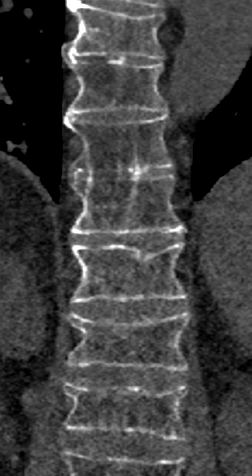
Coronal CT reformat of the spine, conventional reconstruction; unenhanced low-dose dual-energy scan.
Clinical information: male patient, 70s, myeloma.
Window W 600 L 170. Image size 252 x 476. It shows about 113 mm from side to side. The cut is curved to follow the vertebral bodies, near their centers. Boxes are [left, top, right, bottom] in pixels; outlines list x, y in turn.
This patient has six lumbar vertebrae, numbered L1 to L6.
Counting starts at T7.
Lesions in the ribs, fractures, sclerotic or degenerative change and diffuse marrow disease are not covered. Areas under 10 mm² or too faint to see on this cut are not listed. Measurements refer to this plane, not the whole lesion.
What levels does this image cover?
The image shows T7 to L3.
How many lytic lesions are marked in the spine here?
Nine lytic lesions.
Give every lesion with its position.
- Lytic lesion, 29 x 19 mm, seen as 2 separate areas, of which the first was measured, outline [77, 125, 92, 125, 100, 131, 104, 127, 114, 127, 120, 137, 115, 148, 120, 152, 125, 146, 131, 145, 132, 156, 129, 161, 124, 163, 118, 160, 114, 166, 95, 167, 90, 153, 90, 142, 85, 134, 77, 128] and [83, 64, 116, 96]; about 0 HU inside.
- Lytic lesion, 10 x 6 mm, at [122, 80, 136, 100].
- Lytic lesion, 15 x 6 mm, at [137, 125, 151, 157]; about 10 HU inside.
- Lytic lesion, 20 x 14 mm, at [90, 173, 132, 203]; about 10 HU inside.
- Lytic lesion, 10 x 8 mm, at [140, 205, 156, 226]; about -10 HU inside.
- Lytic lesion, 6 x 2 mm, at [134, 270, 147, 275].
- Lytic lesion, 6 x 4 mm, at [161, 254, 169, 266].
- Lytic lesion, 10 x 8 mm, at [110, 341, 129, 359]; about 0 HU inside.
- Lytic lesion, partly visible, at [142, 466, 169, 475]; about -10 HU inside.